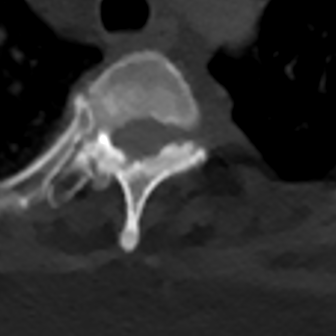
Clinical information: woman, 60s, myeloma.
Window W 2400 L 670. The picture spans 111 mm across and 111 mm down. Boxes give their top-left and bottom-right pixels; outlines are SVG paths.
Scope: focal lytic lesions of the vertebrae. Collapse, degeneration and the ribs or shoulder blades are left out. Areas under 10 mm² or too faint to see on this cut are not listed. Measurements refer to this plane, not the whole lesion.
Transverse CT image centered on the spine, monoenergetic 40 keV image; non-contrast, dual-layer spectral CT.
The slice lies in the thoracic spine.
The slice cuts parts of T3 and T4.
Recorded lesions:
No focal lytic lesion is marked on this image.